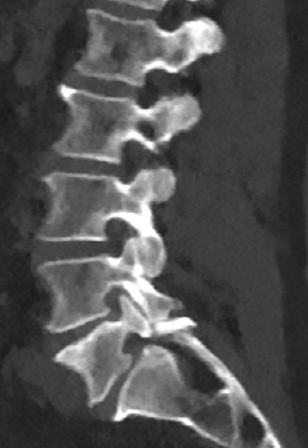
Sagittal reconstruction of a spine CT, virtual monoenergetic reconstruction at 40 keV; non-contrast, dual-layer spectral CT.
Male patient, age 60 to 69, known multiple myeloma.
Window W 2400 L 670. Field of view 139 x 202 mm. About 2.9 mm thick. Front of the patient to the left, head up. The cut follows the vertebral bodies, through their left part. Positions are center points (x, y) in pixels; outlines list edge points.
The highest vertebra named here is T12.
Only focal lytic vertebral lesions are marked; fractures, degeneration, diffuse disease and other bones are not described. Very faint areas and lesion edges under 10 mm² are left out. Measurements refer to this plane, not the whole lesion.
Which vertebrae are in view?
Levels shown: T12 to L5.
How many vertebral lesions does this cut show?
Three lytic lesions.
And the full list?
- Lytic lesion, 13 x 8 mm, at center (119, 55).
- Lytic lesion, 6 x 3 mm, at center (94, 185).
- Lytic lesion, 8 x 3 mm, at center (82, 271).